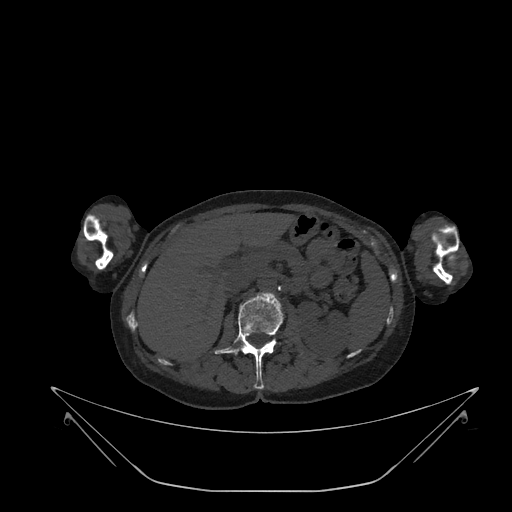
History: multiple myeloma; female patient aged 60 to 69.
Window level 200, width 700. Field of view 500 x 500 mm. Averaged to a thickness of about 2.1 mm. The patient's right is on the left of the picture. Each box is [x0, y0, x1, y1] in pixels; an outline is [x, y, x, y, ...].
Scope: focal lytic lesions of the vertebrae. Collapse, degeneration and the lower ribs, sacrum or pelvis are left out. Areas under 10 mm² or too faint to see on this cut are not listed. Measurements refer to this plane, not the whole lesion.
Transverse CT image of the body, 80 keV virtual monoenergetic image; low-dose, no contrast.
The slice lies in the lumbar spine.
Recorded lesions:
No lytic lesion was outlined on this cut.